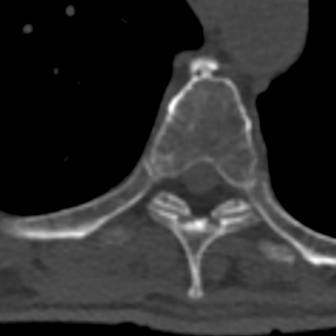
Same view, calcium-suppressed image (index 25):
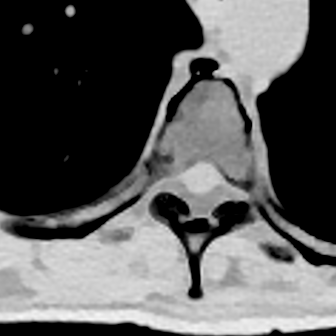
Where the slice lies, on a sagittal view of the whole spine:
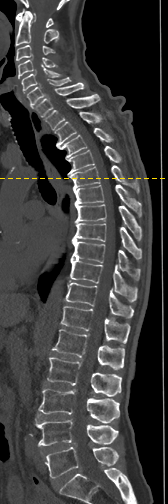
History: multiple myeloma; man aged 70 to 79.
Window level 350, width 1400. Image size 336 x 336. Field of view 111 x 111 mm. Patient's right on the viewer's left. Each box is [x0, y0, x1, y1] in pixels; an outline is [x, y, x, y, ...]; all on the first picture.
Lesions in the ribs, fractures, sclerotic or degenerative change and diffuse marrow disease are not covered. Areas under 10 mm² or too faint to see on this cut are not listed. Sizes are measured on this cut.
Top picture: transverse CT image centered on the spine, conventional image; low-dose, no contrast.
The slice cuts parts of T5 and T6.
Spine lesions on this image:
No lytic lesion was outlined on this cut.